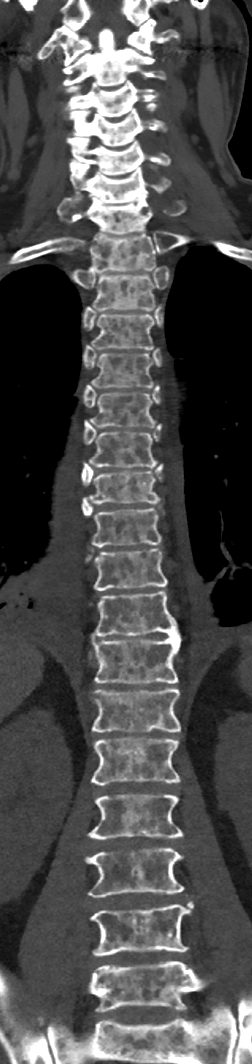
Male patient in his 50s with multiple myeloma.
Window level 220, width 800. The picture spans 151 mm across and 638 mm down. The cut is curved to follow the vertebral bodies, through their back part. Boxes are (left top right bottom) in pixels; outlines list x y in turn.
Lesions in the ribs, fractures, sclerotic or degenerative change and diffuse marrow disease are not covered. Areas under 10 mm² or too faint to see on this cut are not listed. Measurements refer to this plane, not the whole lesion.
Coronal CT reformat of the spine, 80 keV virtual monoenergetic image; non-contrast, dual-layer spectral CT.
The image shows C1 to L5.
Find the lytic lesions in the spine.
- 5 by 4 mm lytic lesion, at (141 207 147 214).
- 6 by 3 mm lytic lesion, at (99 262 106 268).
- 7 by 5 mm lytic lesion, at (100 247 108 257).
- 6 by 4 mm lytic lesion, at (129 258 136 265).
- 7 by 4 mm lytic lesion, in 2 parts (size of the first), (142 245 151 253) and (132 248 137 254).
- 8 by 3 mm lytic lesion, in 2 parts (size of the first), (121 282 126 294) and (102 281 107 288).
- 15 by 9 mm lytic lesion, in 2 parts (size of the first), (131 323 148 344) and (103 323 120 341).
- 7 by 4 mm lytic lesion, in 3 parts (size of the first), (110 358 121 364), (140 376 148 383) and (137 358 143 368).
- 12 by 7 mm lytic lesion, in 4 parts (size of the first), (131 394 145 413), (113 397 131 412), (119 414 126 426) and (139 416 148 423).
- 18 by 11 mm lytic lesion, at (97 438 118 463).
- 17 by 10 mm lytic lesion, in 2 parts (size of the first), (130 436 148 462) and (123 453 133 462).
- 7 by 4 mm lytic lesion, at (108 487 115 497).
- 9 by 6 mm lytic lesion, at (128 478 138 491).
- 9 by 7 mm lytic lesion, in 4 parts (size of the first), (101 516 112 528), (116 522 125 533), (148 531 156 541) and (101 535 108 541).
- 9 by 4 mm lytic lesion, at (133 528 139 541).
- 15 by 11 mm lytic lesion, in 2 parts (size of the first), (100 564 117 586) and (119 558 134 573).
- 24 by 15 mm lytic lesion, in 3 parts (size of the first), (139 596 169 627), (105 598 135 621) and (100 618 115 631).
- 22 by 13 mm lytic lesion, in 4 parts (size of the first), outline (162 645 170 646 166 658 164 661 154 662 154 664 151 667 149 667 146 664 148 661 149 652 146 650 135 649 143 648 148 650 152 646 155 646 158 650 160 650), (102 646 123 662), (111 664 121 678) and (138 669 145 677).
- 22 by 15 mm lytic lesion, at (92 695 118 728).
- 21 by 10 mm lytic lesion, at (143 693 174 709).
- 10 by 8 mm lytic lesion, at (110 761 125 775).
- 14 by 12 mm lytic lesion, at (147 744 167 765).
- 5 by 3 mm lytic lesion, at (148 770 153 777).
- 6 by 3 mm lytic lesion, at (165 770 170 778).
- 24 by 13 mm lytic lesion, in 3 parts (size of the first), (98 799 121 835), outline (158 798 166 798 170 801 170 806 163 816 166 818 166 821 169 825 175 829 174 833 165 834 161 832 159 820 149 812 150 809 146 806 147 804 151 804 154 799) and (150 818 155 825).
- 21 by 15 mm lytic lesion, in 2 parts (size of the first), (142 852 167 885) and outline (120 857 123 857 129 866 129 873 126 877 127 880 123 882 114 881 110 889 105 891 103 890 102 886 98 886 102 885 105 881 105 872 110 871 115 865 122 865 122 863 119 861).
- 22 by 13 mm lytic lesion, in 5 parts (size of the first), outline (103 914 110 914 116 917 118 924 123 924 132 929 132 933 128 935 128 938 126 940 123 940 120 936 107 936 107 933 111 931 116 932 117 930 115 928 108 929 102 923 100 917), outline (156 911 162 913 163 919 165 921 170 920 174 923 173 926 175 929 175 935 173 938 174 936 172 928 166 932 161 932 158 929 153 929 152 925 157 920 157 917 153 915 153 913), (137 937 151 946), (136 914 143 922) and (122 914 131 917).
- 5 by 3 mm lytic lesion, at (99 977 104 982).
- 7 by 4 mm lytic lesion, at (111 989 120 996).
- 21 by 17 mm lytic lesion, in 3 parts (size of the first), outline (157 969 162 969 163 973 157 978 153 977 150 980 150 991 153 994 156 990 159 990 158 996 152 997 150 999 145 999 143 997 142 992 143 988 134 982 135 981 137 983 142 980 143 977 141 975 137 975 136 973 143 975 145 971 152 972), (126 994 132 999) and (156 982 165 985).